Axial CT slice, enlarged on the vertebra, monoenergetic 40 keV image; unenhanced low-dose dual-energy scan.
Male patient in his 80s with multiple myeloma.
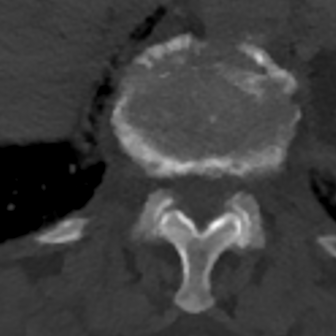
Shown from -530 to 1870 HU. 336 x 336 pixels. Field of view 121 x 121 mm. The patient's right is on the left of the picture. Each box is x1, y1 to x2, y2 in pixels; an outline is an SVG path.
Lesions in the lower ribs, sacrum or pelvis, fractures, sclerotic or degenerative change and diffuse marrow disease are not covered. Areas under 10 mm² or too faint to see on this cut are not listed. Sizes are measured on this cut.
Thoracic and lumbar spine.
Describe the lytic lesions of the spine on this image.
No focal lytic lesion is marked on this image.